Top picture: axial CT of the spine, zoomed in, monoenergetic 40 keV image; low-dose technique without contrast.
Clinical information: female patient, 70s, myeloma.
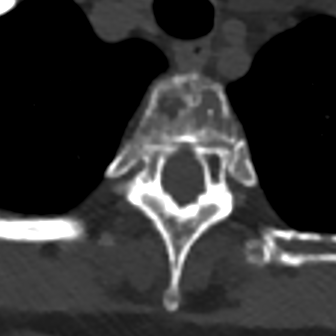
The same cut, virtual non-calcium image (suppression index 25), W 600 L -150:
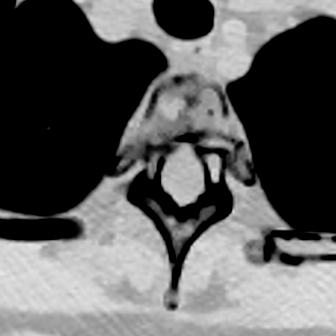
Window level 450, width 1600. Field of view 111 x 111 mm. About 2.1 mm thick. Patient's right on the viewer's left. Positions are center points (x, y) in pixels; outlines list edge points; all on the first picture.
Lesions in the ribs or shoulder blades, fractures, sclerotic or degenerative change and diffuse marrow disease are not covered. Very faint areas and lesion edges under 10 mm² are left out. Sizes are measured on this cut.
Region: thoracic spine.
Lesions:
Focal lytic lesion, 16 by 10 mm, in 2 parts (size of the first), outline (207, 90) (214, 92) (218, 98) (221, 114) (230, 122) (229, 132) (221, 132) (215, 127) (212, 109) (207, 110) (207, 118) (201, 125) (196, 122) (193, 111) (201, 102) (202, 93) and center (171, 107). Focal lytic lesion, 9 by 3 mm, at center (213, 167).
In all, two focal lytic lesions on this image. Largest: 16 by 10 mm.